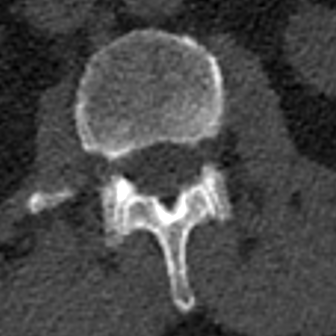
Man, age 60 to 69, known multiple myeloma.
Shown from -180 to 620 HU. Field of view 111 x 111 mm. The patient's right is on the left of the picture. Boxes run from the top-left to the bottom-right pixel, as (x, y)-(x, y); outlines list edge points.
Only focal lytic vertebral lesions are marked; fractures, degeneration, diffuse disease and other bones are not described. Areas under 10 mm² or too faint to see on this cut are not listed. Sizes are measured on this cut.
Axial CT of the spine, zoomed in, virtual monoenergetic reconstruction at 80 keV; non-contrast, dual-layer spectral CT.
The slice lies in the lumbar spine.
Vertebra: (29, 31)-(232, 246).
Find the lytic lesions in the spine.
No focal lytic lesion is marked on this image.